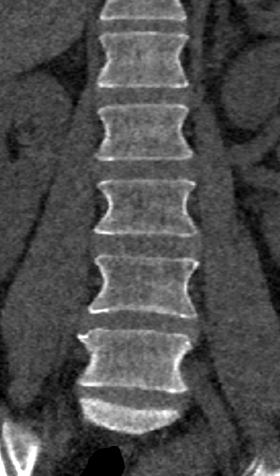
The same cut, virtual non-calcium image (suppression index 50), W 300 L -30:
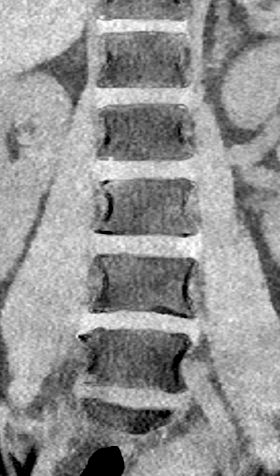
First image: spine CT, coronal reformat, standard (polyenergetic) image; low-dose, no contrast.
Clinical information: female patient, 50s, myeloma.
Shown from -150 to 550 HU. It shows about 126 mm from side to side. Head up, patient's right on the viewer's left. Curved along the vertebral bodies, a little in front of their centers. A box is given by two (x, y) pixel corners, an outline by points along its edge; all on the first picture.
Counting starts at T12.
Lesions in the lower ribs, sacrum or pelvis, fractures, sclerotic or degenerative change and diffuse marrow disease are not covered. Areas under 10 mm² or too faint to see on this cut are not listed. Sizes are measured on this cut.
Vertebrae in view: T12 to L5.
Findings:
No focal lytic lesion is marked on this image.